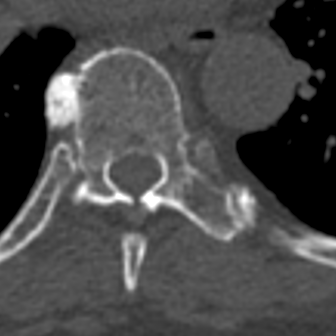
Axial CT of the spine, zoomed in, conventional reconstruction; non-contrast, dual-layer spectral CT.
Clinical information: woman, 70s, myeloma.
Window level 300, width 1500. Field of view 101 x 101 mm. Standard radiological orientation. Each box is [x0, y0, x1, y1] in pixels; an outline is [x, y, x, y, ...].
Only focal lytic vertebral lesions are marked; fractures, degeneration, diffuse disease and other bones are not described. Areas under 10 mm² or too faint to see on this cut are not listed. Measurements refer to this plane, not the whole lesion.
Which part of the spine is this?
Region: thoracic spine.
The slice cuts parts of T8 and T9.
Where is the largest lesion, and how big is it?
Lytic lesion, 9 x 5 mm, at [88, 122, 107, 147].
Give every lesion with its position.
Lytic lesion, 9 x 5 mm, at [88, 122, 107, 147].
Lytic lesion, 4 x 2 mm, at [128, 135, 142, 143].